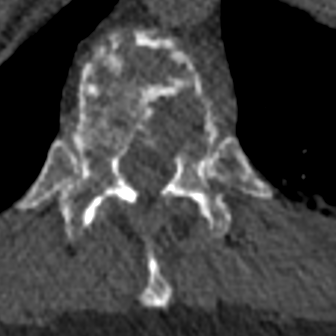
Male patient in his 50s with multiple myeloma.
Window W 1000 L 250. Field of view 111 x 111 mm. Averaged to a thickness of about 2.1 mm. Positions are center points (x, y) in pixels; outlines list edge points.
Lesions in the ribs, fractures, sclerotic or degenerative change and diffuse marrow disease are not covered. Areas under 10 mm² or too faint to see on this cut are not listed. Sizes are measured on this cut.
Spine CT, axial close-up, conventional reconstruction; unenhanced low-dose dual-energy scan.
Region: thoracic spine.
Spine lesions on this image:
| Label | Size on this cut | Position |
|---|---|---|
| lytic lesion | 6 by 5 mm | seen as 2 separate areas, of which the first was measured, center (103, 74) and center (97, 101) |
| lytic lesion | 7 by 5 mm | center (118, 119) |
| lytic lesion | 23 by 14 mm | outline (126, 37) (132, 38) (134, 48) (143, 46) (147, 49) (167, 49) (168, 56) (177, 65) (185, 64) (182, 74) (179, 77) (170, 75) (163, 83) (143, 83) (140, 78) (122, 77) (124, 58) (118, 48) |
| lytic lesion | 24 by 18 mm | outline (188, 87) (200, 97) (203, 106) (206, 150) (196, 157) (189, 155) (188, 143) (183, 144) (181, 151) (167, 151) (151, 135) (151, 121) (157, 111) (154, 103) (161, 96) (175, 96) |